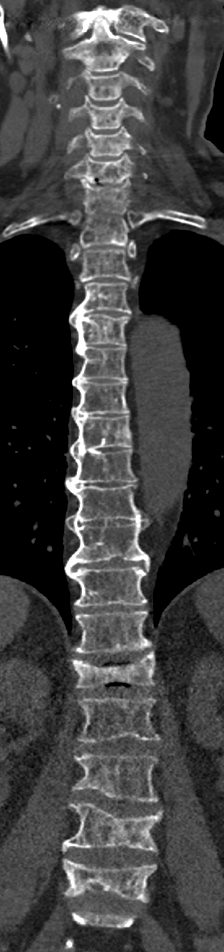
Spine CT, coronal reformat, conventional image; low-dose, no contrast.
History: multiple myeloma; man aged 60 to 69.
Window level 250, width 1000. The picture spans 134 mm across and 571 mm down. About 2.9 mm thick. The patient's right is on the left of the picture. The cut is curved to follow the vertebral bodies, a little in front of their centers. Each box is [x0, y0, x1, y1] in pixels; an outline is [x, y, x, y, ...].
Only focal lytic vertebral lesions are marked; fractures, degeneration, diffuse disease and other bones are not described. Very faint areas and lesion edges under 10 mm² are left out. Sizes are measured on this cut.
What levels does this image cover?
The image shows C1 to L5.
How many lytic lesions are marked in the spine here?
20 osteolytic lesions.
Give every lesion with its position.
13 x 8 mm osteolytic lesion, at [93, 41, 114, 54].
6 x 3 mm osteolytic lesion, at [91, 164, 96, 172].
9 x 7 mm osteolytic lesion, at [105, 166, 118, 177].
8 x 7 mm osteolytic lesion, at [82, 231, 94, 242].
9 x 5 mm osteolytic lesion, at [108, 219, 119, 232].
5 x 3 mm osteolytic lesion, at [116, 255, 123, 259].
5 x 3 mm osteolytic lesion, at [116, 300, 120, 306].
10 x 6 mm osteolytic lesion, at [110, 323, 120, 337].
10 x 7 mm osteolytic lesion, in 2 parts (size of the first), [85, 364, 101, 375] and [106, 360, 114, 369].
13 x 10 mm osteolytic lesion, at [85, 393, 102, 410].
15 x 11 mm osteolytic lesion, at [84, 421, 101, 443].
6 x 3 mm osteolytic lesion, at [110, 433, 114, 443].
17 x 14 mm osteolytic lesion, in 2 parts (size of the first), [82, 455, 104, 479] and [106, 456, 114, 472].
29 x 15 mm osteolytic lesion, outline [89, 490, 92, 492, 117, 491, 120, 496, 123, 494, 123, 490, 125, 490, 130, 514, 120, 514, 116, 510, 113, 514, 112, 512, 110, 514, 109, 512, 102, 511, 94, 504, 86, 505, 84, 501].
7 x 3 mm osteolytic lesion, at [84, 534, 89, 544].
18 x 13 mm osteolytic lesion, in 2 parts (size of the first), [103, 528, 131, 550] and [93, 529, 99, 541].
26 x 12 mm osteolytic lesion, in 3 parts (size of the first), outline [133, 756, 136, 761, 139, 759, 139, 757, 146, 757, 147, 759, 151, 759, 151, 763, 149, 759, 148, 767, 145, 769, 146, 778, 148, 781, 148, 791, 146, 793, 146, 796, 141, 796, 141, 782, 137, 776, 137, 768, 135, 764, 131, 763], [92, 758, 114, 772] and [120, 780, 132, 794].
21 x 8 mm osteolytic lesion, in 2 parts (size of the first), [84, 807, 98, 842] and [100, 825, 111, 840].
9 x 5 mm osteolytic lesion, at [80, 871, 94, 878].
15 x 11 mm osteolytic lesion, at [108, 870, 131, 888].